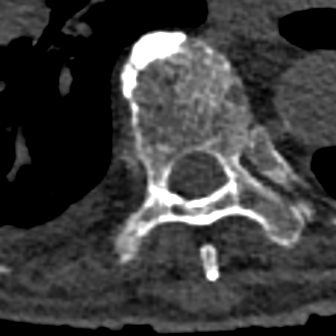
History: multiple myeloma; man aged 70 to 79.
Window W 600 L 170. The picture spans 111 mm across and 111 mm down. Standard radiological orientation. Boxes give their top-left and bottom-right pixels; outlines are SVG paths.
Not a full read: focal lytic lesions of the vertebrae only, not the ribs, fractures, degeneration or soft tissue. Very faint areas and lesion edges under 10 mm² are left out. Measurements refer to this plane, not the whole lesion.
Transverse CT image centered on the spine, conventional image; non-contrast, dual-layer spectral CT.
Region: thoracic spine.
The slice cuts parts of T7 and T8.
Vertebra: x1=115 y1=32 x2=303 y2=259.
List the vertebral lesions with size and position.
| Label | Size on this cut | Position |
|---|---|---|
| focal osteolytic lesion | 6 x 5 mm | in 2 parts (size of the first), x1=224 y1=86 x2=238 y2=102 and x1=162 y1=75 x2=176 y2=84 |